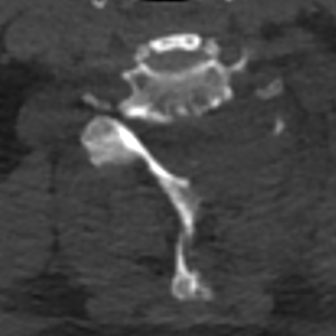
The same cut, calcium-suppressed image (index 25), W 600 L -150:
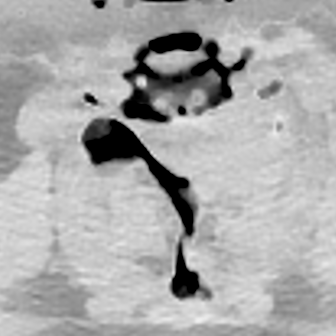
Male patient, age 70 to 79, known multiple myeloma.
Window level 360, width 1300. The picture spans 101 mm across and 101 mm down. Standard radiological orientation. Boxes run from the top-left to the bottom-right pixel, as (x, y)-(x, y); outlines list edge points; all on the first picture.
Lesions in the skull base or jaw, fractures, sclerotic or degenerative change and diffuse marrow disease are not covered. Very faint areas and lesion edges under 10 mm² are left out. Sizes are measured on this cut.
Top picture: transverse CT image centered on the spine, standard (polyenergetic) image; non-contrast, dual-layer spectral CT.
The slice lies in the cervical spine.
Findings:
[{"label": "focal lytic lesion", "size": "8 x 5 mm", "location": "(185, 89)-(204, 114)"}]